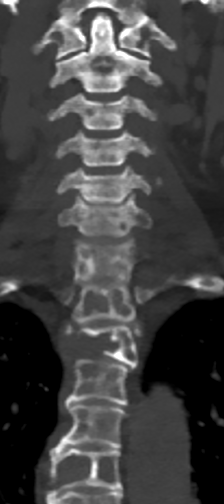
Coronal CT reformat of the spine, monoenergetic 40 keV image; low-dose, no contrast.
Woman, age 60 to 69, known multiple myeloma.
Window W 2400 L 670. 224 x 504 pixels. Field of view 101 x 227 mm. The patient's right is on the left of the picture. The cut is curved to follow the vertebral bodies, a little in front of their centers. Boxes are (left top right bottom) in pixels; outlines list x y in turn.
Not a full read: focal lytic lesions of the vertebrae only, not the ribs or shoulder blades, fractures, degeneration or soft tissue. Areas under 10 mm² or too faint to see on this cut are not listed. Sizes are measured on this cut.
The image shows C1 to T6.
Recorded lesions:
Osteolytic lesion, 6 x 4 mm, at (53 32 63 43). 12 x 7 mm osteolytic lesion, at (90 56 115 71). Osteolytic lesion, 21 x 11 mm, at (84 290 129 314). 16 x 8 mm osteolytic lesion, in 3 parts (size of the first), (85 333 118 352), (120 333 130 345) and (125 348 133 358). Osteolytic lesion, 8 x 7 mm, in 4 parts (size of the first), (80 364 97 378), (77 383 94 393), (110 387 120 397) and (106 373 115 381). Osteolytic lesion, 10 x 7 mm, in 2 parts (size of the first), (95 412 115 429) and (77 410 87 431). 19 x 12 mm osteolytic lesion, in 2 parts (size of the first), (56 455 89 485) and (99 457 113 481).
In all, seven osteolytic lesions on this image. The largest measures 21 x 11 mm.